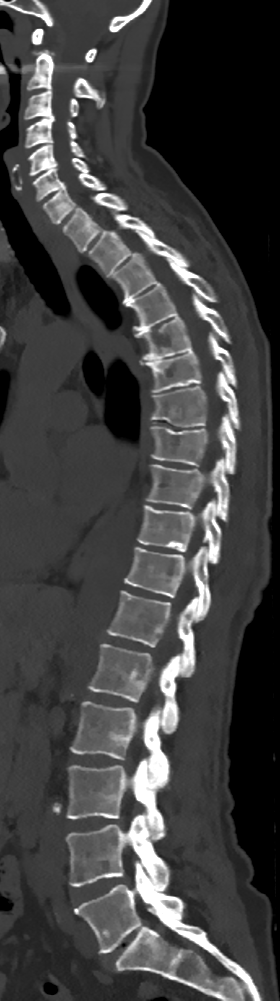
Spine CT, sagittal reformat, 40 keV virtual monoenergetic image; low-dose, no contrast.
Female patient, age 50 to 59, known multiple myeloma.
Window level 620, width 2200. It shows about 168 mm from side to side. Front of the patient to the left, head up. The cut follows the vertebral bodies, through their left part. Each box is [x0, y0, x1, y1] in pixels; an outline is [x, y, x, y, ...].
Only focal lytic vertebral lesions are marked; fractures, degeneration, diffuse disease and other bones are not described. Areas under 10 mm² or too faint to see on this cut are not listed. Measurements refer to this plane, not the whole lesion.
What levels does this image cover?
Vertebrae in view: C1 to L5.
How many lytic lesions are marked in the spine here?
Seven lytic lesions.
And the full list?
Lytic lesion, 14 by 9 mm, at [151, 331, 171, 347].
Lytic lesion, 8 by 6 mm, at [165, 366, 175, 376].
Lytic lesion, 8 by 6 mm, at [170, 435, 179, 446].
Lytic lesion, 9 by 7 mm, at [159, 475, 171, 487].
Lytic lesion, 6 by 5 mm, at [144, 624, 151, 632].
Lytic lesion, 5 by 4 mm, at [90, 720, 96, 726].
Lytic lesion, 6 by 5 mm, at [101, 861, 109, 868].